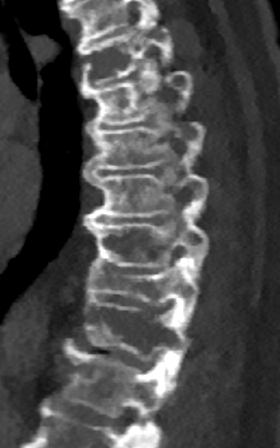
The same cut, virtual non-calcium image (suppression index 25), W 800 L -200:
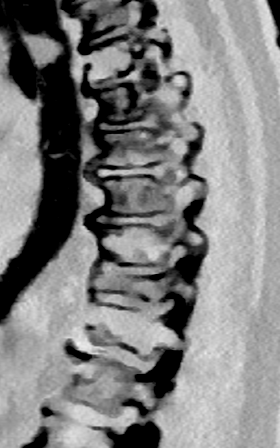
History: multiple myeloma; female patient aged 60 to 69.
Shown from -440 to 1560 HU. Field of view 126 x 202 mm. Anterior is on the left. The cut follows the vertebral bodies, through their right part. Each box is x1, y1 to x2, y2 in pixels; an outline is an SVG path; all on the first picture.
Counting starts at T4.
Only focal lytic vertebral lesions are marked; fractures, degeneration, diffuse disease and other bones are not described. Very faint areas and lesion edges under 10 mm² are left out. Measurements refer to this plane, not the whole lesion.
Top picture: sagittal CT reformat of the spine, monoenergetic 40 keV image; low-dose, no contrast.
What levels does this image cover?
The image shows T4 to L1.
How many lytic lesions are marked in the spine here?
Eight lytic lesions.
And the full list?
- 21 by 13 mm lytic lesion, at x1=88 y1=46 x2=130 y2=80.
- 5 by 3 mm lytic lesion, at x1=118 y1=101 x2=127 y2=107.
- 27 by 15 mm lytic lesion, at x1=105 y1=229 x2=164 y2=261.
- 15 by 7 mm lytic lesion, outline M144 281L153 283L158 289L164 290L161 291L156 298H150L138 288L131 287L133 283Z.
- 40 by 15 mm lytic lesion, outline M101 307L138 313L144 330L168 329L175 335V341L167 345L153 346L149 353H144L122 341V336L112 331L105 322L100 325L92 322L94 319L92 311Z.
- 9 by 6 mm lytic lesion, at x1=76 y1=365 x2=95 y2=377.
- 15 by 9 mm lytic lesion, outline M111 370L118 372L115 373L121 377L109 378L108 381L110 385L106 386L104 389L111 390L112 393L110 397L99 398L98 395L93 392L94 386L100 380L107 377Z.
- Partly shown lytic lesion, at x1=48 y1=427 x2=108 y2=447.